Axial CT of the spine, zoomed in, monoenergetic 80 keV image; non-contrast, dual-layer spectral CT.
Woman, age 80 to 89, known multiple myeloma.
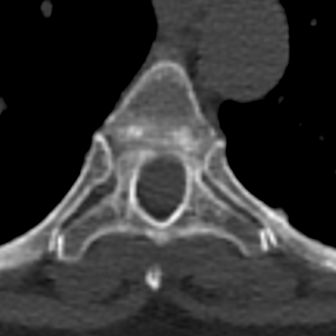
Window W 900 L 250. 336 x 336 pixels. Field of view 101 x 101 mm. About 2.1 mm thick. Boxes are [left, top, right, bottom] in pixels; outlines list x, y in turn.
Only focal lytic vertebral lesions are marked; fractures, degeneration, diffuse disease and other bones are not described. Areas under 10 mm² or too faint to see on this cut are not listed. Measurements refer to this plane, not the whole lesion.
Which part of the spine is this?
Region: thoracic spine.
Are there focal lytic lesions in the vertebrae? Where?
No lytic lesion is recorded on this cut.